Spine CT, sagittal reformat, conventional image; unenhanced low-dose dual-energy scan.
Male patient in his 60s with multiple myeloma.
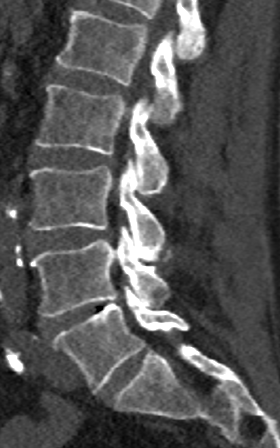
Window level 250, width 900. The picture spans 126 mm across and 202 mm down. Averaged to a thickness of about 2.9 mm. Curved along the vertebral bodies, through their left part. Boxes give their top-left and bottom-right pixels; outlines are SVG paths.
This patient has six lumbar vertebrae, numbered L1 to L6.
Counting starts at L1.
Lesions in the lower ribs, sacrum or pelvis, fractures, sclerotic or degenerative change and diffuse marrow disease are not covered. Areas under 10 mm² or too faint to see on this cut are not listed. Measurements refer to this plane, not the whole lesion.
Levels shown: L1 to L6.
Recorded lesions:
No lytic lesion was outlined on this cut.